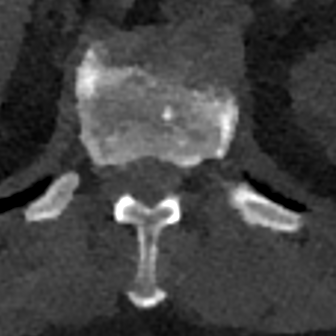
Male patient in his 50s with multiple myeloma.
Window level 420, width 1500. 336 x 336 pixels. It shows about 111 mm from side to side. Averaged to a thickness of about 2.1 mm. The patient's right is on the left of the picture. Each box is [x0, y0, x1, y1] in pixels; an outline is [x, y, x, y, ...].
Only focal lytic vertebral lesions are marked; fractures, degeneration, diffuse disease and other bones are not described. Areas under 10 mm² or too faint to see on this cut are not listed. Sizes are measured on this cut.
Axial CT of the spine, zoomed in, monoenergetic 40 keV image; unenhanced low-dose dual-energy scan.
Region: thoracic spine.
Vertebra: [76, 56, 237, 306].
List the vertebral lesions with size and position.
No focal lytic lesion is marked on this image.